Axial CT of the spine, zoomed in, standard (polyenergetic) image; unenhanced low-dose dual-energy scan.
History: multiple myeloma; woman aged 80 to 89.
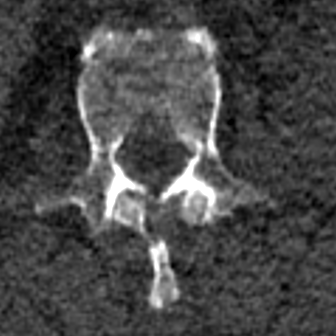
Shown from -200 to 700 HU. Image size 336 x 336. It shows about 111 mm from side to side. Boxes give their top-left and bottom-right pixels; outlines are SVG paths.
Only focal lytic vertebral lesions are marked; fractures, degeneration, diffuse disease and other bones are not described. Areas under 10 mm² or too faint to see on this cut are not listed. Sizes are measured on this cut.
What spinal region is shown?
Lumbar spine.
The vertebra's cross-section is at x1=36 y1=29 x2=266 y2=233.
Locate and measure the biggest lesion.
Lytic lesion, 8 x 5 mm, outline M114 57L128 61L131 66L130 70L124 73H113L107 69V63Z.